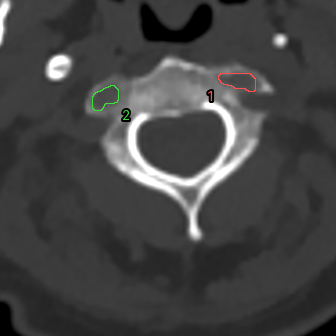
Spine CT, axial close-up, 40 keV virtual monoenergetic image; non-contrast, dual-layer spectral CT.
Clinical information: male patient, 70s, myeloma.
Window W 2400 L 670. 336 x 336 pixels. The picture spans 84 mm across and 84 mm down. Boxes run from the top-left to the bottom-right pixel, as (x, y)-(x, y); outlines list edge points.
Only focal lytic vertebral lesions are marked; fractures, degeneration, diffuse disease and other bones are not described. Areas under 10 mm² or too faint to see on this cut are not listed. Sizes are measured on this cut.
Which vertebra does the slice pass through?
This is C2.
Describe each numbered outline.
1. Osteolytic lesion, 9 x 4 mm, at (219, 74)-(254, 90).
2. Osteolytic lesion, 7 x 4 mm, at (93, 86)-(117, 109).